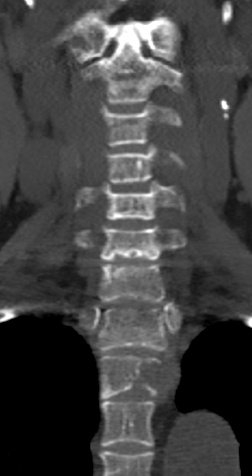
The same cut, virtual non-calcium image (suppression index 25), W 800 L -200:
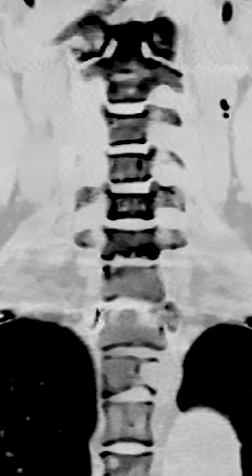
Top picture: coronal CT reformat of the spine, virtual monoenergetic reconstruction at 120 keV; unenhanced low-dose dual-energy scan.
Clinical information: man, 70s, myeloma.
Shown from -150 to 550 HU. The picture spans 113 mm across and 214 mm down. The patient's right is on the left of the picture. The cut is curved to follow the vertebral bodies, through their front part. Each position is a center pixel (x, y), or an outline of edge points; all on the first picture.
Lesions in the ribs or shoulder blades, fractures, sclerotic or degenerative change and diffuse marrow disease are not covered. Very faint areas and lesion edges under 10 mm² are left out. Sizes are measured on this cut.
Vertebrae in view: C1 to T4.
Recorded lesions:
- Lytic lesion, 9 mm, at center (81, 42).
- Lytic lesion, 16 mm, at center (130, 72).
- Lytic lesion, 6 mm, at center (143, 315).
- Lytic lesion, 11 mm, at center (148, 373).